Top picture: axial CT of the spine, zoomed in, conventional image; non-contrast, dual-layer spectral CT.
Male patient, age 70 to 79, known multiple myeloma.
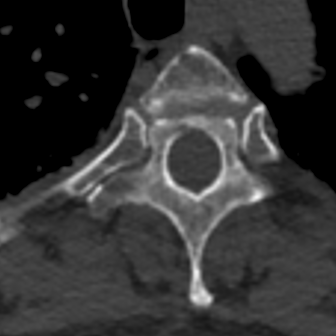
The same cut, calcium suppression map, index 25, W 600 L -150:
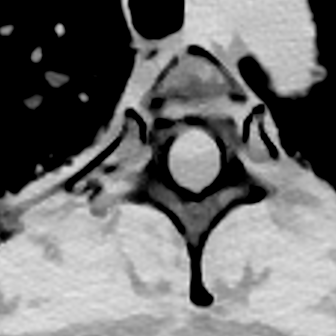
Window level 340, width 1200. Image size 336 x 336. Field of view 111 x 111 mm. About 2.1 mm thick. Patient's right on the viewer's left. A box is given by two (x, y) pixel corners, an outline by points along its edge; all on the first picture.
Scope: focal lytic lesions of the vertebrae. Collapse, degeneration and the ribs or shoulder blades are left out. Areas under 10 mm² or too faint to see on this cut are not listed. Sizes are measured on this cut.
The slice lies in the thoracic spine.
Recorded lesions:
Lytic lesion, 10 by 5 mm, at (181, 54)-(207, 74).
In all, one lytic lesion on this image.